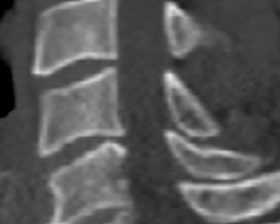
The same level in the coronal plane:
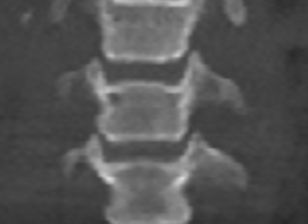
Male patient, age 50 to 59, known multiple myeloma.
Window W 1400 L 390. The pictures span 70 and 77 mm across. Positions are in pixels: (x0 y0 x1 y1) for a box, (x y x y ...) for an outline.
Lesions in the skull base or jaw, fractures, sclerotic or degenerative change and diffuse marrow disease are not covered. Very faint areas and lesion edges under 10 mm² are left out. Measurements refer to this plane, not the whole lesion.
Spine CT, one level in sagittal and coronal reformats, conventional reconstruction; non-contrast, dual-layer spectral CT.
The pictures show the cervical spine.
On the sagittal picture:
No lytic lesion was outlined on this cut.
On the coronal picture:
No lytic lesion is recorded on this cut.